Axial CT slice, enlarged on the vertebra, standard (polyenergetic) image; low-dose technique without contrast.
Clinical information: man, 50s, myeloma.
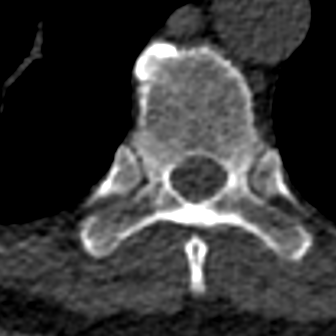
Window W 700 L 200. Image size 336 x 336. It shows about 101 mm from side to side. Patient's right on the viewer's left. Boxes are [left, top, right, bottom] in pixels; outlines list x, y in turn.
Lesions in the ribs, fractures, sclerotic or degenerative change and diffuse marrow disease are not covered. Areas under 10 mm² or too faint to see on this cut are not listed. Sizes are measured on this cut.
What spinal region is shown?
Thoracic spine.
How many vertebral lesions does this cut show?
No lytic lesion was outlined on this cut.